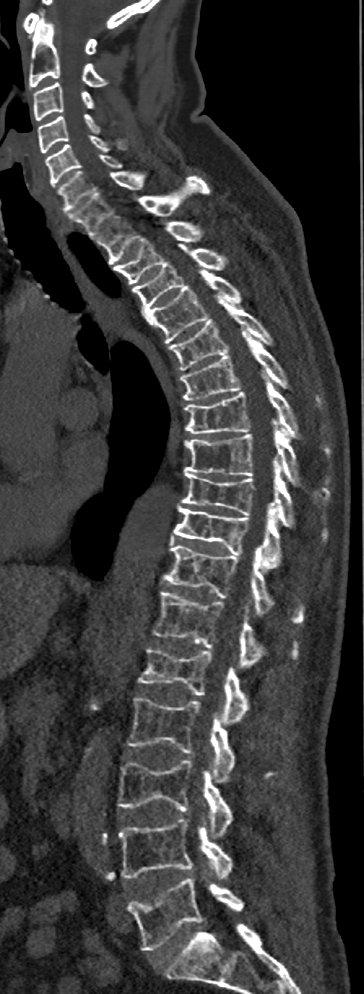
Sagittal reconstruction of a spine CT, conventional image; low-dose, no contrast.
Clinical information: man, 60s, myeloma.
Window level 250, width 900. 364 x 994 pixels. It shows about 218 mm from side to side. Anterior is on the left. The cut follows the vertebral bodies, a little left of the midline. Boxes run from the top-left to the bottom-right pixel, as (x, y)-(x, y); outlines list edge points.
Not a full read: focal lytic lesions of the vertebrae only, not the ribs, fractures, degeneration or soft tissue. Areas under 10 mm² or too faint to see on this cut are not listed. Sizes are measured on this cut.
Levels shown: C1 to L5.
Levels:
C1: (23, 13)-(96, 54); C2: (29, 19)-(106, 87); C3: (32, 82)-(93, 119); C4: (37, 114)-(99, 152); C5: (45, 136)-(125, 186); C6: (58, 155)-(121, 212); C7: (68, 171)-(143, 235); T1: (94, 176)-(209, 262); T2: (114, 222)-(201, 283); T3: (133, 246)-(223, 314); T4: (145, 271)-(240, 341); T5: (169, 298)-(272, 368); T6: (181, 331)-(288, 398); T7: (185, 375)-(298, 437); T8: (184, 420)-(328, 496); T9: (182, 462)-(326, 537); T10: (171, 508)-(280, 569); T11: (163, 546)-(302, 622); T12: (153, 592)-(297, 667); L1: (138, 649)-(248, 724); L2: (128, 699)-(270, 782); L3: (117, 761)-(232, 837); L4: (119, 820)-(232, 877); L5: (127, 879)-(243, 949)
Recorded lesions:
- Lytic lesion, 19 mm, at (33, 48)-(53, 74).
- Lytic lesion, 11 mm, at (54, 88)-(59, 106).
- Lytic lesion, 7 mm, at (94, 204)-(104, 210).
- Lytic lesion, 6 mm, at (128, 267)-(137, 271).
- Lytic lesion, 6 mm, at (140, 259)-(145, 266).
- Lytic lesion, 10 mm, at (140, 287)-(155, 300).
- Lytic lesion, 5 mm, at (166, 272)-(173, 279).
- Lytic lesion, 19 mm, outline (173, 306) (181, 307) (186, 313) (186, 318) (182, 321) (178, 321) (176, 323) (177, 326) (174, 328) (162, 324) (160, 321) (158, 321) (158, 317) (156, 315) (156, 313) (160, 313) (162, 315) (162, 319) (165, 322) (170, 319) (173, 319) (175, 315) (171, 312) (167, 313) (168, 316) (164, 315) (164, 311) (169, 311) (170, 308).
- Lytic lesion, 10 mm, seen as 2 separate areas, of which the first was measured, (195, 335)-(209, 350) and (181, 348)-(191, 363).
- Lytic lesion, 8 mm, at (197, 382)-(206, 393).
- Lytic lesion, 11 mm, at (220, 369)-(226, 385).
- Lytic lesion, 12 mm, seen as 3 separate areas, of which the first was measured, (220, 407)-(232, 426), (207, 409)-(215, 427) and (195, 410)-(202, 424).
- Lytic lesion, 24 mm, at (195, 445)-(230, 469).
- Lytic lesion, 11 mm, seen as 3 separate areas, of which the first was measured, (224, 487)-(238, 504), (207, 485)-(219, 502) and (193, 480)-(201, 499).
- Lytic lesion, 13 mm, seen as 3 separate areas, of which the first was measured, (190, 515)-(207, 535), (211, 519)-(219, 525) and (223, 523)-(228, 529).
- Lytic lesion, 14 mm, seen as 2 separate areas, of which the first was measured, (179, 558)-(192, 579) and (202, 560)-(209, 568).
- Lytic lesion, 6 mm, at (211, 578)-(220, 584).
- Lytic lesion, 12 mm, at (167, 605)-(178, 623).
- Lytic lesion, 8 mm, seen as 2 separate areas, of which the first was measured, (179, 664)-(188, 676) and (156, 665)-(162, 670).
- Lytic lesion, 5 mm, at (194, 683)-(199, 688).
- Lytic lesion, 13 mm, seen as 3 separate areas, of which the first was measured, (137, 718)-(145, 739), (176, 732)-(186, 745) and (172, 713)-(181, 725).
- Lytic lesion, 22 mm, seen as 2 separate areas, of which the first was measured, (155, 770)-(186, 796) and (124, 775)-(140, 801).
- Lytic lesion, 22 mm, outline (135, 834) (143, 835) (142, 839) (146, 846) (152, 850) (154, 855) (156, 855) (153, 862) (139, 868) (133, 868) (127, 860) (127, 838).
- Lytic lesion, 18 mm, at (140, 909)-(163, 938).